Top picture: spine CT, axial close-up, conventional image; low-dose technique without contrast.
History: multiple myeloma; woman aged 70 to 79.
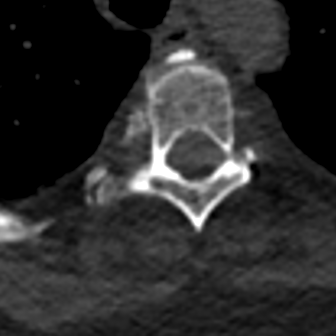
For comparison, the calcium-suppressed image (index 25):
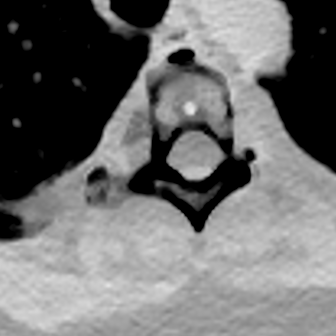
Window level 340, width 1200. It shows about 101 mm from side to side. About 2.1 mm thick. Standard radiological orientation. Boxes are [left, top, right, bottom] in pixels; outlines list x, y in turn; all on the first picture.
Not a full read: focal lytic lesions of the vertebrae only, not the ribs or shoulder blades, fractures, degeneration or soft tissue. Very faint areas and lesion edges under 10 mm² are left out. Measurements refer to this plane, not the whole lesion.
Region: thoracic spine.
This is T3.
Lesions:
Focal lytic lesion, 11 x 5 mm, seen as 2 separate areas, of which the first was measured, [159, 89, 176, 124] and [185, 102, 197, 114].
Summary: one focal lytic lesion.